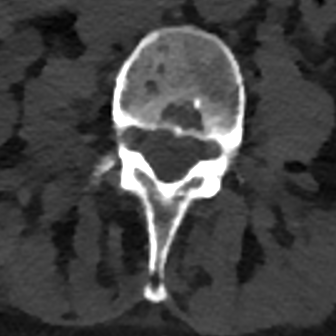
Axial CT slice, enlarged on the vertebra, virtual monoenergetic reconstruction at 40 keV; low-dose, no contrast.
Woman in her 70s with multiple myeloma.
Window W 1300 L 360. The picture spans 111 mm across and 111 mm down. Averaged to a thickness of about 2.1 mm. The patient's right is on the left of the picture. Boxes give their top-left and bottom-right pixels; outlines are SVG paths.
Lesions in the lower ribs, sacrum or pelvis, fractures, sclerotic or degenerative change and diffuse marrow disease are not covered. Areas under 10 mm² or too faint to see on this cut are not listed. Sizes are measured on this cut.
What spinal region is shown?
Lumbar spine.
The vertebra's cross-section is at x1=114 y1=26 x2=245 y2=299.
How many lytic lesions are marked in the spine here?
Two lytic lesions.
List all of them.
5 x 4 mm lytic lesion, at x1=149 y1=273 x2=160 y2=287.
15 x 9 mm lytic lesion, outline M185 101H188L191 107L200 113L202 129L194 127L185 129L173 120L162 119V111L170 103L181 106Z.